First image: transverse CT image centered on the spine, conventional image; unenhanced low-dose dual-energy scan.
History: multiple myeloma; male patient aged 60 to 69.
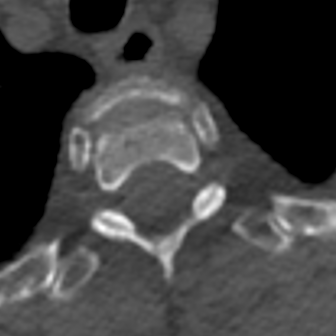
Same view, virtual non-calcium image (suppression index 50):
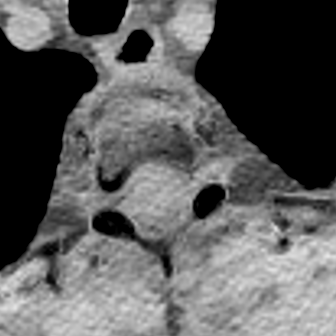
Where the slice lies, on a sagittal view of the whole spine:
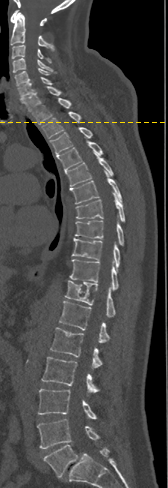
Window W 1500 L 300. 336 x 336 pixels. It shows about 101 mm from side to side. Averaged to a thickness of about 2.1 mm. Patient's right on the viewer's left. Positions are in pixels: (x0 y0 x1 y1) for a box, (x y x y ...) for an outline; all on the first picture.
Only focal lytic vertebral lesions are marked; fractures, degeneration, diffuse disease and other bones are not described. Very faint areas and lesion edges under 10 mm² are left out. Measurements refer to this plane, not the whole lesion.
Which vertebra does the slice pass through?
Levels in the slice: T1, T2 and T3.
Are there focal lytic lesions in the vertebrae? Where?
No focal lytic lesion is marked on this image.